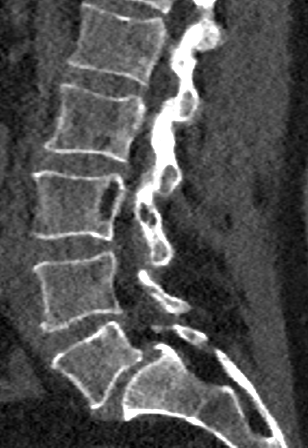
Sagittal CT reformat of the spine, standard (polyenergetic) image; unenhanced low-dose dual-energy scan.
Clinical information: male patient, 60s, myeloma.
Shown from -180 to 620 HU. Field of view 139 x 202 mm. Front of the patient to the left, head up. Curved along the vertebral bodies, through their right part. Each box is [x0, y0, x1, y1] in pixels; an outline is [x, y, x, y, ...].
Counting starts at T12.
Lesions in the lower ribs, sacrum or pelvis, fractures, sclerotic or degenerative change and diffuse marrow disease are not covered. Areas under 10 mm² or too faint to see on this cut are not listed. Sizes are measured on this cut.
Vertebrae in view: T12 to L5.
Spine lesions on this image:
| Finding | Size | Location |
|---|---|---|
| osteolytic lesion | 8 by 5 mm | [93, 137, 109, 148] |
| osteolytic lesion | 17 by 6 mm | in 2 parts (size of the first), outline [110, 183, 115, 184, 116, 194, 109, 208, 109, 217, 104, 218, 101, 211, 103, 202, 102, 197, 106, 189, 110, 186] and [140, 208, 154, 222] |
| osteolytic lesion | 6 by 3 mm | [106, 293, 113, 305] |